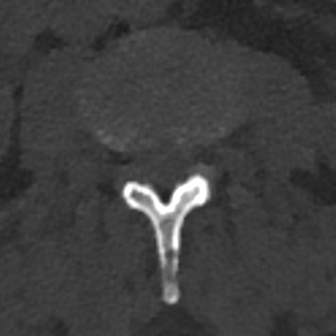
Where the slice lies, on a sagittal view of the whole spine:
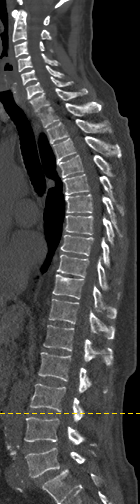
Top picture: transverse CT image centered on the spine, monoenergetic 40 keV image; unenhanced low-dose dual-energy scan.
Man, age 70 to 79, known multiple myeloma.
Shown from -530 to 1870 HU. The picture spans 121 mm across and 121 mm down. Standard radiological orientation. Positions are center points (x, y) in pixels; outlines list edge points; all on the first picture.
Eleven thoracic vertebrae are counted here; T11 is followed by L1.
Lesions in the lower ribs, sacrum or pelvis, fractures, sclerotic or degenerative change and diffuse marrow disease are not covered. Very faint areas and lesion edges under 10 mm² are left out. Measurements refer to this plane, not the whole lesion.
This is L3.
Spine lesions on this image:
No focal lytic lesion is marked on this image.